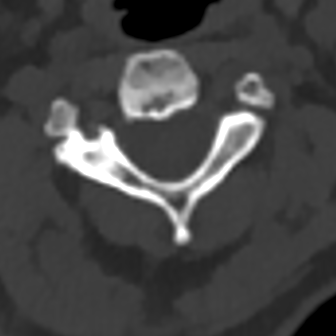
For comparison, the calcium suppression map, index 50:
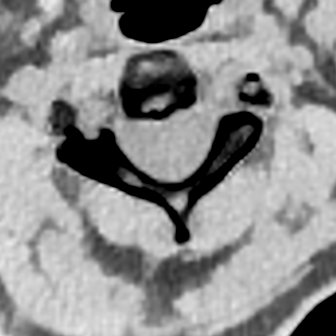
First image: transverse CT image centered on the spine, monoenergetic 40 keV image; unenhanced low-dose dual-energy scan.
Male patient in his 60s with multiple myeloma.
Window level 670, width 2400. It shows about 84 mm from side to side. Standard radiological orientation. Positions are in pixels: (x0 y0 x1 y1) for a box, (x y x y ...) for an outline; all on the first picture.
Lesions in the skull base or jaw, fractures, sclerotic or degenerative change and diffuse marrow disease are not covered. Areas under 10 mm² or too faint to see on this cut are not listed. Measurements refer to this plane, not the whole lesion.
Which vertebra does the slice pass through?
Level: C2.
C2 lies at (44 50 273 244).
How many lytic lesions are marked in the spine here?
One focal osteolytic lesion.
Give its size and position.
0.8 x 0.3 cm focal osteolytic lesion, at (142 93 172 111).